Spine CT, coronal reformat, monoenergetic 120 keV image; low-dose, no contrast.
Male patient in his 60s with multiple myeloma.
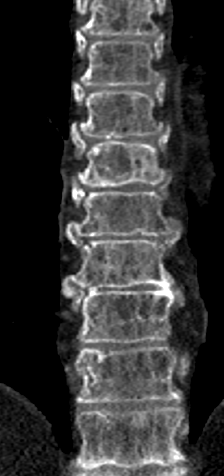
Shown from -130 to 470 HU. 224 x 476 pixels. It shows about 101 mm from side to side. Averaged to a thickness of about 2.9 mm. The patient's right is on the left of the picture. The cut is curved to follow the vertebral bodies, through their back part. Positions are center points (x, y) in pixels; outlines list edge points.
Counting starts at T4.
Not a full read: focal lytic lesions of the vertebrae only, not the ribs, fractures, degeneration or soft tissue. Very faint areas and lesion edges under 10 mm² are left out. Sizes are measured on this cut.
Vertebrae in view: T4 to L1.
Recorded lesions:
13 mm focal lytic lesion, at center (118, 18). Focal lytic lesion, 5 mm, at center (145, 26). Focal lytic lesion, 10 mm, at center (123, 104). 8 mm focal lytic lesion, at center (124, 163). Focal lytic lesion, 10 mm, at center (157, 219). Focal lytic lesion, 7 mm, at center (161, 305). Focal lytic lesion, 10 mm, at center (160, 359). Focal lytic lesion, 6 mm, at center (128, 448). 6 mm focal lytic lesion, at center (161, 432).
Total: nine focal lytic lesions. The largest measures 13 mm.